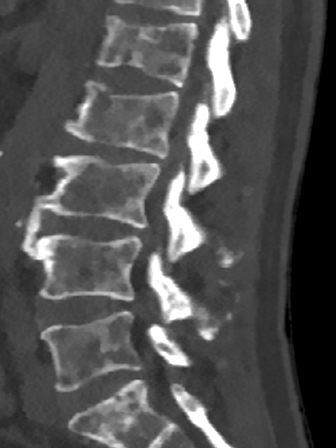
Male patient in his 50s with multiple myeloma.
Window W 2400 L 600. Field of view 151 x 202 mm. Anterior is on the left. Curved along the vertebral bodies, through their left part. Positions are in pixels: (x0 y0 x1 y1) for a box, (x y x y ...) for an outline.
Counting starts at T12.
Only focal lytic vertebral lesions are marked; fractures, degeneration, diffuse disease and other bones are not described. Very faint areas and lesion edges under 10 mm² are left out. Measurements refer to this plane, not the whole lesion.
Spine CT, sagittal reformat, virtual monoenergetic reconstruction at 40 keV; non-contrast, dual-layer spectral CT.
Levels shown: T12 to L5.
Vertebrae:
T12: (115 0 249 39)
L1: (96 17 234 116)
L2: (66 81 218 193)
L3: (35 156 232 266)
L4: (24 234 218 338)
L5: (41 311 188 391)
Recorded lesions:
- Focal lytic lesion, 17 x 10 mm, seen as 2 separate areas, of which the first was measured, (155 30 186 54) and (120 29 139 42).
- Focal lytic lesion, 10 x 5 mm, at (157 64 179 74).
- Focal lytic lesion, 17 x 8 mm, seen as 2 separate areas, of which the first was measured, outline (98 92 106 93 111 103 109 107 101 113 101 122 97 126 88 126 92 120 92 106) and (137 105 163 132).
- Focal lytic lesion, 38 x 22 mm, outline (90 164 103 173 118 172 124 179 137 180 133 182 142 184 136 187 135 194 125 198 122 205 103 205 95 213 68 209 60 200 68 192 68 184 83 182 79 180 80 175).
- Focal lytic lesion, 20 x 14 mm, outline (101 247 111 248 103 254 108 262 116 264 120 273 115 273 106 269 103 274 96 274 96 272 100 270 97 266 98 262 96 260 90 260 88 262 88 267 93 274 89 279 81 281 78 275 79 267 83 264 77 262 82 257 94 258 96 252).
- Focal lytic lesion, 7 x 5 mm, at (56 328 69 341).
- Focal lytic lesion, 4 x 3 mm, at (62 377 70 384).
- Focal lytic lesion, 34 x 22 mm, outline (118 317 122 317 129 324 128 331 119 333 124 338 123 347 125 351 137 363 116 363 105 356 101 360 100 367 95 367 92 363 89 364 91 369 89 376 79 377 81 358 90 341 97 340 99 342 98 350 101 354 106 354 107 349 114 352 119 350 121 343 112 343 109 335 109 325).